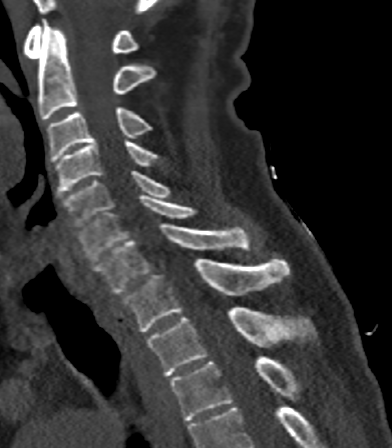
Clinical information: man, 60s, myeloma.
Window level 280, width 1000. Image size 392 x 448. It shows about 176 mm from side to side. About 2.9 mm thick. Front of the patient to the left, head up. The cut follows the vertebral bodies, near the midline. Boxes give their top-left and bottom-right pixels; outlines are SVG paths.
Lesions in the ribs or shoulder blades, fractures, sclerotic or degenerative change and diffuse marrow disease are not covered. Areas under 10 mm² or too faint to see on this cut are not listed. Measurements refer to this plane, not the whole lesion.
Spine CT, sagittal reformat, standard (polyenergetic) image; low-dose technique without contrast.
The image shows C1 to T4.
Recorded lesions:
Osteolytic lesion, 4 x 3 mm, at x1=107 y1=221 x2=114 y2=230. 8 x 4 mm osteolytic lesion, at x1=231 y1=421 x2=245 y2=431.
Summary: two osteolytic lesions. Largest: 8 x 4 mm.